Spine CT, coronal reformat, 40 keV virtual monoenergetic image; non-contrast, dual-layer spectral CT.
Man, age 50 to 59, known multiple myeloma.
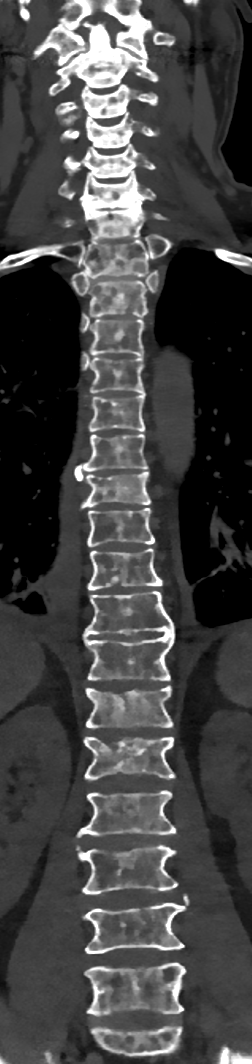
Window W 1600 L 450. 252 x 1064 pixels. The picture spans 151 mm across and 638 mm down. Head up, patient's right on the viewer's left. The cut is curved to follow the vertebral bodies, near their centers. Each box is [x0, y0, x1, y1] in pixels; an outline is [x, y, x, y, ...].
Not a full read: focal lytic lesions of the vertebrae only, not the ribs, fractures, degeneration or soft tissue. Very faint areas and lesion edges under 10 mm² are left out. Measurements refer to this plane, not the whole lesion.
The image shows C1 to L5.
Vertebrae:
C1: [34, 17, 174, 64]
C2: [49, 25, 157, 94]
C3: [55, 85, 157, 117]
C4: [62, 113, 154, 148]
C5: [65, 145, 154, 177]
C6: [59, 172, 155, 207]
C7: [64, 201, 164, 239]
T1: [84, 240, 148, 277]
T2: [89, 281, 147, 316]
T3: [90, 320, 143, 355]
T4: [90, 357, 143, 392]
T5: [89, 395, 144, 430]
T6: [82, 435, 147, 470]
T7: [84, 473, 149, 506]
T8: [88, 508, 154, 545]
T9: [88, 549, 162, 589]
T10: [85, 591, 173, 635]
T11: [85, 633, 173, 680]
T12: [87, 686, 171, 728]
L1: [84, 737, 174, 779]
L2: [77, 792, 175, 835]
L3: [78, 846, 176, 893]
L4: [84, 899, 187, 953]
L5: [85, 962, 185, 1015]
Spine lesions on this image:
- Lytic lesion, 0.6 x 0.3 cm, at [89, 66, 99, 71].
- Lytic lesion, 0.4 x 0.3 cm, at [110, 97, 116, 102].
- Lytic lesion, 0.6 x 0.4 cm, at [88, 185, 94, 193].
- Lytic lesion, 0.4 x 0.4 cm, at [112, 192, 118, 198].
- Lytic lesion, 0.7 x 0.6 cm, at [87, 220, 96, 229].
- Lytic lesion, 0.5 x 0.3 cm, at [130, 227, 135, 233].
- Lytic lesion, 0.8 x 0.6 cm, at [88, 249, 98, 260].
- Lytic lesion, 0.6 x 0.4 cm, at [116, 261, 124, 268].
- Lytic lesion, 1.2 x 0.8 cm, seen as 2 separate areas, of which the first was measured, [128, 245, 144, 257] and [133, 263, 144, 271].
- Lytic lesion, 1.7 x 1.0 cm, seen as 5 separate areas, of which the first was measured, [125, 290, 143, 314], [103, 288, 116, 304], [89, 286, 101, 295], [126, 308, 133, 313] and [95, 305, 100, 310].
- Lytic lesion, 2.8 x 1.6 cm, outline [131, 323, 136, 323, 138, 327, 136, 349, 132, 349, 131, 347, 123, 347, 120, 344, 117, 347, 108, 346, 105, 349, 97, 349, 98, 342, 101, 338, 100, 327, 115, 327, 116, 330, 113, 331, 113, 340, 115, 342, 119, 342, 125, 335, 125, 330, 128, 325].
- Lytic lesion, 1.5 x 1.0 cm, seen as 2 separate areas, of which the first was measured, [96, 368, 114, 388] and [120, 365, 136, 383].
- Lytic lesion, 1.9 x 1.2 cm, seen as 2 separate areas, of which the first was measured, outline [98, 401, 102, 403, 109, 403, 111, 408, 108, 408, 106, 411, 111, 413, 113, 416, 119, 416, 122, 420, 120, 423, 111, 424, 107, 422, 105, 424, 103, 421, 100, 421, 98, 417, 101, 414, 101, 408, 98, 406] and [119, 400, 138, 425].
- Lytic lesion, 1.6 x 1.2 cm, at [95, 440, 115, 465].
- Lytic lesion, 1.7 x 1.3 cm, outline [132, 438, 141, 438, 141, 442, 138, 448, 138, 453, 141, 457, 140, 464, 135, 464, 129, 455, 127, 455, 125, 458, 122, 458, 120, 456, 120, 454, 122, 453, 131, 452, 131, 450, 128, 447, 132, 443].
- Lytic lesion, 1.0 x 0.5 cm, at [90, 478, 106, 485].
- Lytic lesion, 0.6 x 0.4 cm, at [94, 493, 102, 500].
- Lytic lesion, 0.5 x 0.3 cm, at [108, 490, 115, 495].
- Lytic lesion, 2.1 x 1.5 cm, seen as 2 separate areas, of which the first was measured, [92, 514, 117, 541] and [123, 513, 144, 537].
- Lytic lesion, 2.2 x 1.5 cm, seen as 2 separate areas, of which the first was measured, outline [149, 552, 150, 558, 149, 562, 146, 565, 146, 572, 149, 574, 151, 578, 149, 581, 145, 580, 145, 572, 141, 572, 142, 567, 138, 564, 133, 567, 138, 578, 136, 579, 132, 577, 128, 581, 128, 563, 133, 558, 141, 559, 146, 553] and outline [103, 554, 106, 554, 111, 559, 113, 565, 110, 568, 110, 570, 112, 572, 119, 571, 119, 573, 112, 575, 108, 580, 101, 584, 96, 581, 96, 578, 99, 574, 106, 574, 107, 569, 102, 563, 97, 562, 95, 560, 95, 557].
- Lytic lesion, 2.9 x 2.0 cm, seen as 2 separate areas, of which the first was measured, outline [150, 595, 155, 595, 156, 602, 153, 608, 157, 615, 165, 619, 167, 623, 155, 627, 144, 626, 142, 622, 139, 623, 138, 627, 120, 625, 119, 619, 126, 619, 127, 616, 139, 612, 134, 608, 134, 603, 140, 601, 140, 597, 150, 600, 152, 598] and outline [95, 598, 114, 598, 119, 603, 116, 611, 120, 613, 122, 616, 108, 616, 108, 624, 105, 630, 101, 629, 101, 626, 104, 624, 103, 617, 106, 616, 108, 613, 103, 612, 99, 608, 98, 602, 102, 601, 100, 599].
- Lytic lesion, 2.4 x 1.6 cm, seen as 2 separate areas, of which the first was measured, [98, 643, 136, 671] and outline [156, 642, 166, 643, 167, 645, 156, 655, 157, 657, 152, 663, 157, 667, 157, 669, 160, 672, 158, 676, 155, 676, 154, 672, 151, 669, 144, 669, 144, 665, 142, 663, 136, 662, 136, 658, 144, 658, 152, 654, 153, 652, 149, 649, 152, 649, 153, 647, 147, 644].
- Lytic lesion, 0.7 x 0.5 cm, at [93, 713, 100, 724].
- Lytic lesion, 1.3 x 0.9 cm, at [145, 693, 165, 708].
- Lytic lesion, 1.4 x 0.7 cm, at [91, 760, 112, 774].
- Lytic lesion, 0.8 x 0.6 cm, at [149, 756, 160, 765].
- Lytic lesion, 1.7 x 1.1 cm, seen as 4 separate areas, of which the first was measured, [93, 813, 121, 831], [113, 805, 125, 813], [94, 797, 103, 805] and [126, 804, 133, 808].
- Lytic lesion, 2.2 x 1.5 cm, seen as 2 separate areas, of which the first was measured, [93, 853, 119, 888] and outline [136, 861, 147, 862, 148, 865, 151, 865, 153, 867, 150, 869, 150, 871, 154, 873, 158, 881, 157, 886, 148, 882, 141, 883, 135, 878, 131, 878, 125, 881, 122, 876, 122, 870, 124, 868, 132, 870, 135, 866].
- Lytic lesion, 0.4 x 0.3 cm, at [166, 881, 171, 885].
- Lytic lesion, 3.4 x 1.5 cm, outline [108, 915, 111, 917, 118, 915, 117, 924, 121, 929, 126, 926, 125, 919, 128, 916, 132, 917, 138, 923, 137, 926, 141, 929, 147, 927, 147, 922, 145, 920, 150, 919, 154, 922, 152, 932, 142, 936, 140, 935, 140, 930, 135, 929, 133, 931, 133, 936, 127, 936, 125, 931, 122, 929, 116, 935, 108, 935, 105, 937, 106, 938, 100, 939, 100, 935, 102, 933, 101, 930, 104, 929, 101, 923].
- Lytic lesion, 2.0 x 1.1 cm, at [105, 972, 123, 1005].
- Lytic lesion, 1.1 x 0.8 cm, seen as 3 separate areas, of which the first was measured, [143, 982, 155, 999], [163, 967, 175, 982] and [166, 991, 170, 1001].